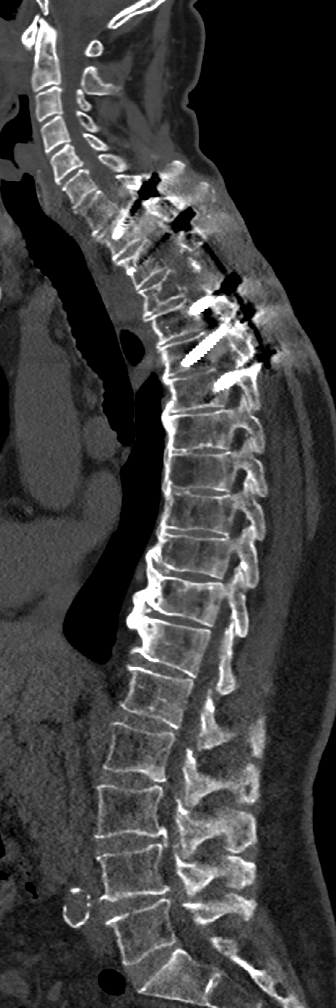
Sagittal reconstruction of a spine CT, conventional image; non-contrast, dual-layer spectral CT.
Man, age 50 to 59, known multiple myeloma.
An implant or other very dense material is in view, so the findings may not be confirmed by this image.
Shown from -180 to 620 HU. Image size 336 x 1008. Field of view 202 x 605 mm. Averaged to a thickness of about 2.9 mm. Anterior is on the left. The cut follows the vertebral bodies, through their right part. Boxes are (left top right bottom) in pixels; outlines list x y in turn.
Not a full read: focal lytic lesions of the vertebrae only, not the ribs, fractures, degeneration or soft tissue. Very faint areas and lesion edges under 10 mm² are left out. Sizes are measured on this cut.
Vertebrae in view: C1 to L5.
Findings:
5 x 3 mm focal lytic lesion, at (39 61 45 67).
7 x 5 mm focal lytic lesion, at (86 209 93 218).
8 x 5 mm focal lytic lesion, at (117 239 125 251).
14 x 9 mm focal lytic lesion, at (162 275 177 297).
16 x 9 mm focal lytic lesion, at (175 417 192 442).
20 x 8 mm focal lytic lesion, at (199 422 227 438).
18 x 14 mm focal lytic lesion, at (172 457 197 485).
14 x 9 mm focal lytic lesion, in 2 parts (size of the first), (170 497 187 519) and (191 506 200 524).
11 x 6 mm focal lytic lesion, at (169 540 182 558).
16 x 10 mm focal lytic lesion, at (195 541 213 567).
11 x 5 mm focal lytic lesion, at (164 580 171 597).
7 x 4 mm focal lytic lesion, at (183 638 190 647).
19 x 13 mm focal lytic lesion, at (134 674 156 705).
12 x 6 mm focal lytic lesion, at (119 923 132 938).
11 x 6 mm focal lytic lesion, at (159 922 170 939).